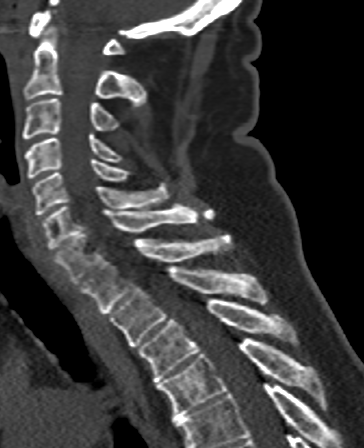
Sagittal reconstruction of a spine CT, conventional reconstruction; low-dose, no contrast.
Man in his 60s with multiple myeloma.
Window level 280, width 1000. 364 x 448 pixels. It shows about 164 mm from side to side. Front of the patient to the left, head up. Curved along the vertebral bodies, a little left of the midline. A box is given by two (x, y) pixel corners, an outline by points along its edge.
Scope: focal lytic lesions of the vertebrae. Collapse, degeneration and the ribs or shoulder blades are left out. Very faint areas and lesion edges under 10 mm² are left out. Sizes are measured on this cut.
Levels shown: C1 to T6.
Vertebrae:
C1: (29, 11)-(123, 55); C2: (24, 40)-(145, 106); C3: (22, 98)-(117, 139); C4: (24, 134)-(121, 176); C5: (32, 159)-(128, 214); C6: (42, 184)-(168, 248); C7: (55, 205)-(197, 283); T1: (81, 236)-(230, 313); T2: (111, 267)-(267, 346); T3: (139, 299)-(296, 382); T4: (157, 338)-(325, 420); T5: (176, 384)-(341, 447); T6: (239, 435)-(309, 447)
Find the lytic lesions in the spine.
| Finding | Size | Location |
|---|---|---|
| focal lytic lesion | 6 x 2 mm | (40, 59)-(46, 71) |
| focal lytic lesion | 8 x 4 mm | (29, 119)-(39, 133) |
| focal lytic lesion | 8 x 3 mm | (51, 221)-(58, 237) |
| focal lytic lesion | 11 x 4 mm | (172, 388)-(188, 409) |
| focal lytic lesion | 14 x 5 mm | (203, 363)-(215, 393) |
| focal lytic lesion | 8 x 6 mm | (198, 424)-(210, 441) |
| focal lytic lesion | 6 x 3 mm | (232, 419)-(239, 430) |